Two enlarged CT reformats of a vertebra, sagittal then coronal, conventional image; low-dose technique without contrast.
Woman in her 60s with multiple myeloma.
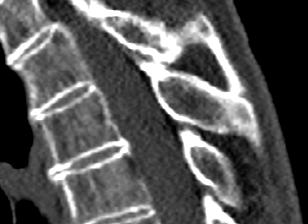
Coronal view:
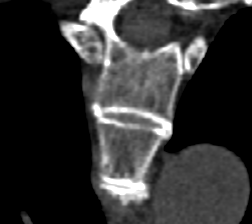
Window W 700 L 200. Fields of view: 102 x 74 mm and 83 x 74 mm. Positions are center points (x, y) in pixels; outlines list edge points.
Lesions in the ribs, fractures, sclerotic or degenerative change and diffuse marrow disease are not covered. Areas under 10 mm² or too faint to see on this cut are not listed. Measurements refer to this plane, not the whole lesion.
The pictures show the thoracic spine.
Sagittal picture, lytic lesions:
8 x 5 mm focal osteolytic lesion, at center (136, 33).
14 x 4 mm focal osteolytic lesion, at center (60, 139); about 30 HU inside.
5 x 2 mm focal osteolytic lesion, at center (132, 165).
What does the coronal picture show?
- 15 x 5 mm focal osteolytic lesion, at center (121, 153); about 40 HU inside.
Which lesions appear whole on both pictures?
The lesion at center (60, 139) (sagittal) is the one at center (121, 153) (coronal): 5 mm front to back, 5 mm side to side, 15 mm tall.